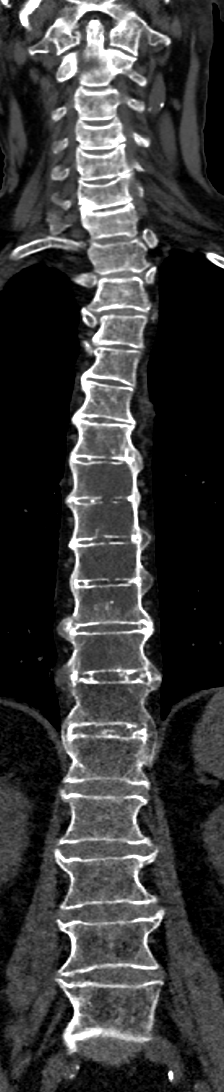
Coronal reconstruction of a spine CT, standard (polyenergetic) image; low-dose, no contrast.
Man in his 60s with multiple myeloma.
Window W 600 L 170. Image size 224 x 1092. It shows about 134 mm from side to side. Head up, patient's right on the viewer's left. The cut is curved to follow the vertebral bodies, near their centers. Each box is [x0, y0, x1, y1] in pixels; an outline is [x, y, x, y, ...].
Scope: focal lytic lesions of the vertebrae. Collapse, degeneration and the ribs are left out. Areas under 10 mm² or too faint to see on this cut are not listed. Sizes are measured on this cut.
Levels shown: C1 to L5.
Vertebrae:
C1: [29, 13, 169, 55]; C2: [57, 20, 145, 86]; C3: [52, 87, 143, 120]; C4: [55, 118, 148, 150]; C5: [52, 143, 148, 180]; C6: [52, 173, 142, 209]; C7: [47, 203, 138, 238]; T1: [87, 239, 148, 274]; T2: [89, 277, 150, 311]; T3: [92, 315, 147, 347]; T4: [82, 348, 140, 384]; T5: [74, 380, 133, 422]; T6: [71, 420, 142, 464]; T7: [68, 460, 142, 536]; T8: [69, 503, 148, 542]; T9: [70, 538, 148, 582]; T10: [63, 581, 152, 627]; T11: [64, 629, 156, 677]; T12: [65, 678, 158, 733]; L1: [63, 734, 152, 786]; L2: [58, 793, 150, 843]; L3: [55, 852, 156, 908]; L4: [58, 912, 163, 975]; L5: [57, 979, 161, 1048]
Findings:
12 mm lytic lesion, at [120, 358, 132, 376].
49 mm lytic lesion, outline [123, 462, 129, 467, 132, 478, 130, 494, 126, 496, 132, 508, 132, 533, 129, 536, 99, 536, 96, 528, 90, 536, 86, 531, 86, 512, 89, 506, 103, 502, 101, 495, 89, 494, 86, 489, 86, 473, 91, 465, 120, 465].
36 mm lytic lesion, outline [130, 542, 135, 545, 132, 576, 117, 576, 110, 579, 108, 577, 88, 578, 83, 574, 79, 558, 88, 547].
36 mm lytic lesion, outline [132, 584, 135, 585, 137, 602, 121, 617, 120, 610, 112, 600, 104, 601, 101, 598, 99, 602, 97, 601, 92, 606, 88, 604, 86, 606, 83, 604, 80, 606, 85, 589, 130, 586].
43 mm lytic lesion, in 2 parts (size of the first), outline [120, 634, 127, 635, 130, 641, 132, 634, 142, 635, 136, 647, 136, 657, 140, 666, 122, 667, 117, 662, 115, 666, 109, 668, 81, 670, 81, 647, 84, 646, 86, 636] and [74, 635, 83, 643].
45 mm lytic lesion, outline [79, 683, 124, 684, 127, 686, 128, 699, 130, 694, 136, 694, 134, 684, 143, 686, 143, 690, 140, 689, 137, 693, 143, 712, 139, 716, 140, 723, 110, 720, 105, 712, 102, 719, 99, 712, 94, 718, 92, 712, 81, 704, 81, 696, 76, 688].
41 mm lytic lesion, outline [79, 738, 87, 741, 90, 738, 119, 741, 136, 739, 140, 744, 132, 755, 130, 768, 122, 776, 120, 773, 117, 775, 114, 770, 111, 776, 104, 773, 98, 775, 88, 770, 80, 761, 79, 746, 73, 742].